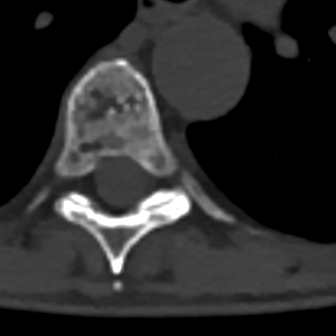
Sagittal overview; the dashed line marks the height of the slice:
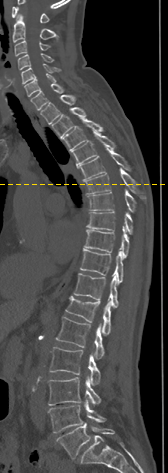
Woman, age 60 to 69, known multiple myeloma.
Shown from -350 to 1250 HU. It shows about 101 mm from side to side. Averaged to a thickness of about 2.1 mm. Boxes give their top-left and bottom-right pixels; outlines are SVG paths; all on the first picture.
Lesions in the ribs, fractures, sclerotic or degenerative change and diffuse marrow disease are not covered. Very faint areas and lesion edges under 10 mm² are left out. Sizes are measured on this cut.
First image: axial CT of the spine, zoomed in, monoenergetic 40 keV image; non-contrast, dual-layer spectral CT.
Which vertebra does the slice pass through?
The slice cuts parts of T6 and T7.
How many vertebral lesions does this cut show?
Two lytic lesions.
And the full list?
Lytic lesion, 14 by 6 mm, at x1=81 y1=131 x2=125 y2=152.
Lytic lesion, 11 by 9 mm, outline M94 89L104 97L115 98L116 102L122 105V111L119 113L113 106L105 110L101 116L89 119L88 114L97 105V99L91 95Z.